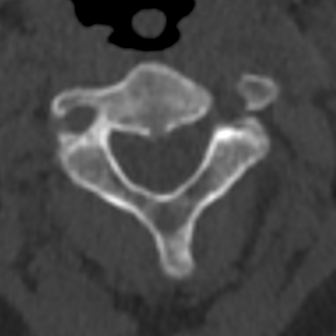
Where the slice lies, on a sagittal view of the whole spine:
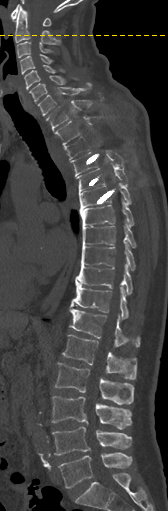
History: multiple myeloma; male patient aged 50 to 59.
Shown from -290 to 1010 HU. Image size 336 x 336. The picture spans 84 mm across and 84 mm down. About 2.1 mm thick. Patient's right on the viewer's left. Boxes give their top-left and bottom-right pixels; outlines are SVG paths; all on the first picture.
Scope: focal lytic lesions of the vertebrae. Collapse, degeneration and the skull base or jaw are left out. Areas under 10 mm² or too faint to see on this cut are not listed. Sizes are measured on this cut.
First image: axial CT slice, enlarged on the vertebra, conventional image; low-dose, no contrast.
The slice passes through C2.
Lesions:
No focal lytic lesion is marked on this image.